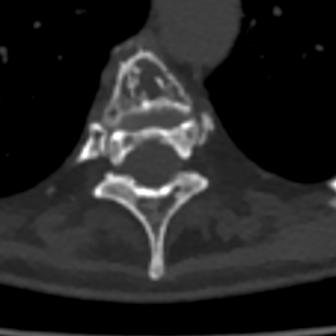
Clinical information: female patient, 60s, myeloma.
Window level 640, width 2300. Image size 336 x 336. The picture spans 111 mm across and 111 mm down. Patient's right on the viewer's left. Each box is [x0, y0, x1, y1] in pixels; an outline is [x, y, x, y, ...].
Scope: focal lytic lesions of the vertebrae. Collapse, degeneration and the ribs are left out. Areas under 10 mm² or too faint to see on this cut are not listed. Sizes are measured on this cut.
Axial CT of the spine, zoomed in, virtual monoenergetic reconstruction at 40 keV; low-dose, no contrast.
Region: thoracic spine.
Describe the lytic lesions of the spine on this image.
[{"label": "focal osteolytic lesion", "size": "14 by 10 mm", "location": "seen as 2 separate areas, of which the first was measured, outline [140, 59, 153, 62, 165, 77, 165, 80, 159, 76, 154, 77, 161, 93, 152, 99, 143, 90, 139, 92, 135, 90, 142, 72, 142, 68, 137, 65] and [122, 78, 130, 96]"}]